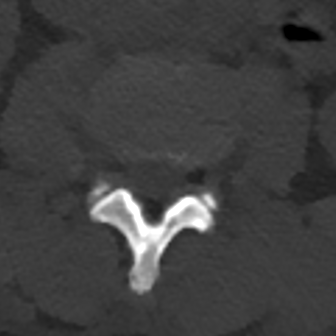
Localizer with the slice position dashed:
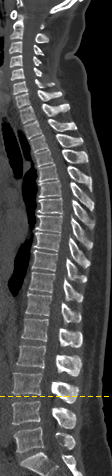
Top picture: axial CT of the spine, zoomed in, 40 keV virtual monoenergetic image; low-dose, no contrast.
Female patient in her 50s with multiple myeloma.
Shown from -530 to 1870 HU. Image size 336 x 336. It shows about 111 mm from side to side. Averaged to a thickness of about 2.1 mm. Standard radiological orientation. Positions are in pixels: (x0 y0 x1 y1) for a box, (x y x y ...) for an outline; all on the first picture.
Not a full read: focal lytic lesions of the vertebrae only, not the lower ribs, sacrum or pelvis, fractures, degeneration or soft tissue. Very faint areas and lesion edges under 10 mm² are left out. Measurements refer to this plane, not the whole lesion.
Level: L3.
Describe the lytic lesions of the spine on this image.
No lytic lesion is recorded on this cut.